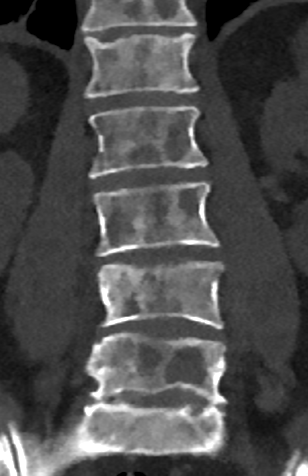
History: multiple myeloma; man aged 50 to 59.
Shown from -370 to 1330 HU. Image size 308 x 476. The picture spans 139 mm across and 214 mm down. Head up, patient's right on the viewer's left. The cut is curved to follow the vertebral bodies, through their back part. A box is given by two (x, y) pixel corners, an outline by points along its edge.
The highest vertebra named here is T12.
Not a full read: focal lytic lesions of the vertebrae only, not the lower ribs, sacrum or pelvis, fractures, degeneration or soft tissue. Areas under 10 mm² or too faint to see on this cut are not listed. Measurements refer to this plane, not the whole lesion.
Coronal CT reformat of the spine, 40 keV virtual monoenergetic image; low-dose, no contrast.
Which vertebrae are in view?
Vertebrae in view: T12 to L5.
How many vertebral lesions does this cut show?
Eleven focal osteolytic lesions.
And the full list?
- Partly shown focal osteolytic lesion, at (123, 0)-(138, 17).
- Partly shown focal osteolytic lesion, at (152, 0)-(177, 18).
- 8 by 6 mm focal osteolytic lesion, at (94, 117)-(106, 134).
- 13 by 9 mm focal osteolytic lesion, at (129, 144)-(155, 163).
- 23 by 10 mm focal osteolytic lesion, at (168, 111)-(190, 159).
- 18 by 12 mm focal osteolytic lesion, outline (113, 206) (120, 208) (120, 212) (124, 218) (119, 216) (118, 219) (123, 223) (128, 221) (128, 224) (132, 225) (134, 231) (119, 232) (116, 244) (110, 246) (107, 235) (107, 221) (113, 210).
- 16 by 7 mm focal osteolytic lesion, at (152, 192)-(167, 227).
- 14 by 9 mm focal osteolytic lesion, at (178, 188)-(198, 217).
- 14 by 8 mm focal osteolytic lesion, in 3 parts (size of the first), (148, 297)-(179, 315), (123, 293)-(140, 316) and (140, 273)-(151, 283).
- 16 by 12 mm focal osteolytic lesion, in 2 parts (size of the first), (137, 343)-(163, 375) and (125, 339)-(134, 350).
- 22 by 18 mm focal osteolytic lesion, at (164, 347)-(206, 387).